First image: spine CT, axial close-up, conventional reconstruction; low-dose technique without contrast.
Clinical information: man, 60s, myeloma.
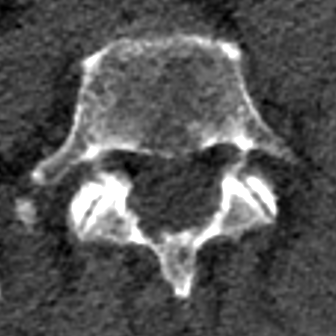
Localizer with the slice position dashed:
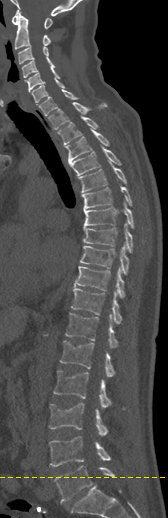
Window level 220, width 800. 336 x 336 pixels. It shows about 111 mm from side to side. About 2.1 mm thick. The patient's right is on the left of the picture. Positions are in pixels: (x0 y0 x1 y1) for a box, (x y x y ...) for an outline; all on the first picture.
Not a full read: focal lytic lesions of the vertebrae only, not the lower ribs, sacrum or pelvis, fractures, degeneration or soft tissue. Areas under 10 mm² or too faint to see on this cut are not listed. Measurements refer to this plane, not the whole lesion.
This is L5.
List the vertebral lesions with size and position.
[{"label": "osteolytic lesion", "size": "17 mm", "location": "in 2 parts (size of the first), (146 108 194 148) and outline (194 49 209 52 213 59 212 65 206 65 200 60 195 62 192 71 195 77 194 86 188 88 184 83 158 82 166 71 170 58 186 58)"}]